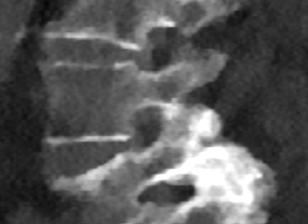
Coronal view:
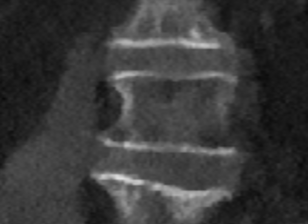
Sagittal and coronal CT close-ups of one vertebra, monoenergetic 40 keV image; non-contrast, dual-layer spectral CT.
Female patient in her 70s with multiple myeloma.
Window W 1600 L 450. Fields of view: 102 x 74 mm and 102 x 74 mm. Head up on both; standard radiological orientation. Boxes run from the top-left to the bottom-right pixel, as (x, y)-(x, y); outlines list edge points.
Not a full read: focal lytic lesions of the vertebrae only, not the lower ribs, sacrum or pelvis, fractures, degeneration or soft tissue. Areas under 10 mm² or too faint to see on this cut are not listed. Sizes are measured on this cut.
Region: lumbar spine.
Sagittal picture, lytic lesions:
Focal osteolytic lesion, 0.8 x 0.5 cm, at (52, 120)-(71, 135).
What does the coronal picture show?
Focal osteolytic lesion, 1.1 x 0.8 cm, outline (218, 123) (228, 145) (218, 145) (215, 148) (202, 146) (203, 140) (198, 134) (202, 133) (206, 137) (213, 136).
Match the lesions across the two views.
Sagittal (52, 120)-(71, 135) matches coronal (198, 123)-(228, 148); AP 6 mm, transverse 10 mm, craniocaudal 8 mm.